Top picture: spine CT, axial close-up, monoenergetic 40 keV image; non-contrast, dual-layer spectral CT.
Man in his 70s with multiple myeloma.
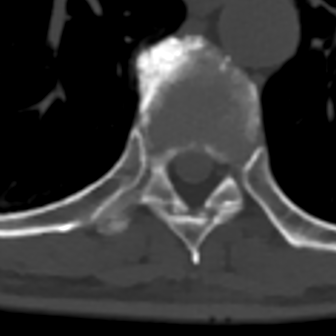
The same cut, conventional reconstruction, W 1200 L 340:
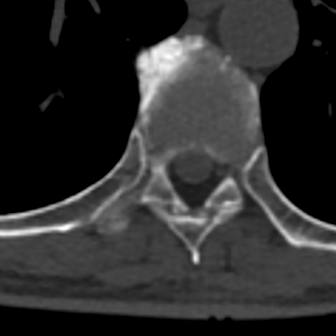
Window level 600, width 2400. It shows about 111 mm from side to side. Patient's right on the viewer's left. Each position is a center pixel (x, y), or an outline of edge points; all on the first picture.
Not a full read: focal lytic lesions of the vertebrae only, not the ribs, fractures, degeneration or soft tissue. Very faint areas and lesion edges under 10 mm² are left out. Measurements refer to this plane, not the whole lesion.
The slice lies in the thoracic spine.
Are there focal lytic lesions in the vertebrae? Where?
No focal lytic lesion is marked on this image.